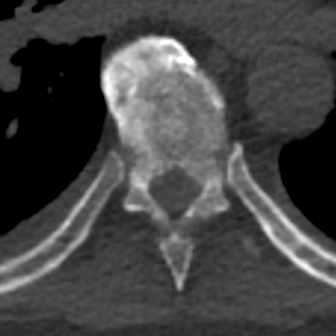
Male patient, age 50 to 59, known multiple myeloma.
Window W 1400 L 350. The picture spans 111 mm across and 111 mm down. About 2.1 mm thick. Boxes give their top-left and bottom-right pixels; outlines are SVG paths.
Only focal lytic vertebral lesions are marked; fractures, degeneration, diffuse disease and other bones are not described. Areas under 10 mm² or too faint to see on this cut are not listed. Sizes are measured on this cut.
Spine CT, axial close-up, conventional reconstruction; low-dose, no contrast.
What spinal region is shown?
Thoracic spine.
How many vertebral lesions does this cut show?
No lytic lesion is recorded on this cut.